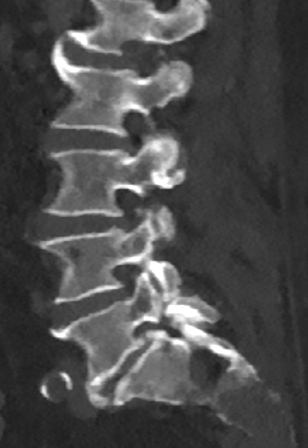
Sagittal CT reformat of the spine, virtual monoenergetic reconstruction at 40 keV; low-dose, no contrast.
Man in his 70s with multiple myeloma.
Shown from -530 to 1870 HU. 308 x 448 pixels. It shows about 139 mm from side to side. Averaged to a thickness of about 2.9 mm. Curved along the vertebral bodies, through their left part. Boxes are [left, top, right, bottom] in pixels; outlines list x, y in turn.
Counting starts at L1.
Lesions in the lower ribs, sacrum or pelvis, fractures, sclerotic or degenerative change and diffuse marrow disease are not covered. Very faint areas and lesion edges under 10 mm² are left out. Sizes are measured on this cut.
Levels shown: L1 to L5.
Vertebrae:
L1: [67, 0, 204, 54]
L2: [51, 46, 191, 152]
L3: [47, 136, 184, 239]
L4: [38, 212, 180, 302]
L5: [52, 271, 219, 387]
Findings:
0.8 x 0.6 cm focal osteolytic lesion, at [120, 41, 136, 54]. 0.9 x 0.6 cm focal osteolytic lesion, at [67, 248, 80, 265]. Focal osteolytic lesion, 0.5 x 0.4 cm, at [80, 326, 88, 335].
Summary: three focal osteolytic lesions.